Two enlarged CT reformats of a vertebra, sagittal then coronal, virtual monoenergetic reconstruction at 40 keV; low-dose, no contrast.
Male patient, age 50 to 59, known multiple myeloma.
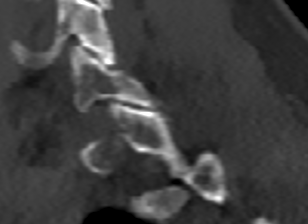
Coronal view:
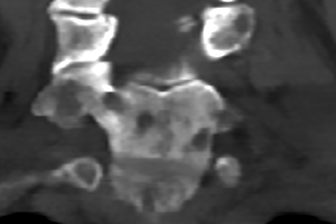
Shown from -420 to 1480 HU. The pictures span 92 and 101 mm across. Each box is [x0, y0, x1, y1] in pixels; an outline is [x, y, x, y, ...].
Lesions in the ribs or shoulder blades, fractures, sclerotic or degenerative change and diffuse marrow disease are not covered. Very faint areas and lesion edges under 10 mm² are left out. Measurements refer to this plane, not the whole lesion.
The pictures show the cervical and thoracic spine.
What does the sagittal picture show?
1.3 x 1.0 cm focal lytic lesion, outline [85, 65, 104, 73, 118, 91, 102, 93, 93, 90, 87, 99, 81, 99, 80, 85].
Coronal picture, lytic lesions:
- 0.6 x 0.4 cm focal lytic lesion, at [235, 14, 247, 33].
- 1.1 x 0.8 cm focal lytic lesion, outline [68, 81, 76, 82, 78, 86, 74, 98, 80, 107, 75, 115, 61, 115, 56, 111, 53, 93].
- 0.7 x 0.4 cm focal lytic lesion, at [103, 92, 123, 109].
- 0.5 x 0.3 cm focal lytic lesion, at [143, 188, 153, 205].
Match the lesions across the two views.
The lesion at [80, 65, 118, 99] (sagittal) is the one at [53, 81, 80, 115] (coronal): 12 mm front to back, 8 mm side to side, 10 mm tall.